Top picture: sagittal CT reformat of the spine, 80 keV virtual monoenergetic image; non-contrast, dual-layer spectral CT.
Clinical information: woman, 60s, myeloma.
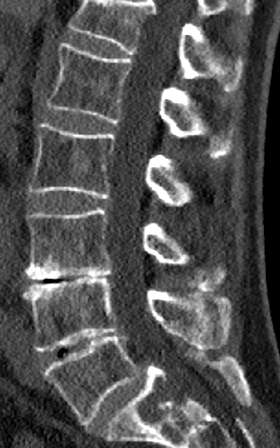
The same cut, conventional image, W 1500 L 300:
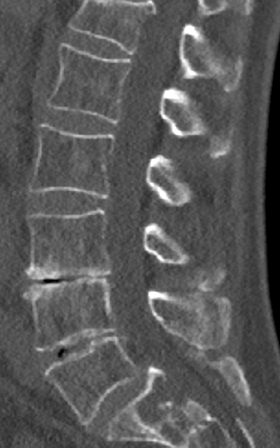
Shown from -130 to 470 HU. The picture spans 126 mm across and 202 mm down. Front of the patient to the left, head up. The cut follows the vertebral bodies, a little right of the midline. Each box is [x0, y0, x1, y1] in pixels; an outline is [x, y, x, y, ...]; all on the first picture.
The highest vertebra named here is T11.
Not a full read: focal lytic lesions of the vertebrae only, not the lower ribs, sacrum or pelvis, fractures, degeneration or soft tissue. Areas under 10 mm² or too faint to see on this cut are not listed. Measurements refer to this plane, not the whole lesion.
Levels shown: T11 to L5.
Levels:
T11: [198, 0, 250, 15]
T12: [69, 0, 241, 90]
L1: [47, 44, 229, 156]
L2: [29, 124, 186, 204]
L3: [27, 210, 225, 288]
L4: [24, 278, 230, 350]
L5: [45, 337, 136, 424]
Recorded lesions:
| Label | Size on this cut | Position |
|---|---|---|
| lytic lesion | 12 x 7 mm | outline [69, 142, 70, 155, 68, 157, 68, 163, 66, 167, 60, 166, 58, 164, 58, 159, 54, 154, 60, 144] |
| lytic lesion | 6 x 4 mm | [40, 227, 51, 238] |
| lytic lesion | 19 x 8 mm | outline [85, 222, 93, 222, 94, 225, 100, 226, 101, 234, 100, 240, 97, 243, 98, 260, 96, 262, 92, 260, 88, 249, 84, 244, 88, 235, 86, 231, 86, 227, 88, 226] |
| lytic lesion | 6 x 4 mm | [101, 352, 112, 360] |